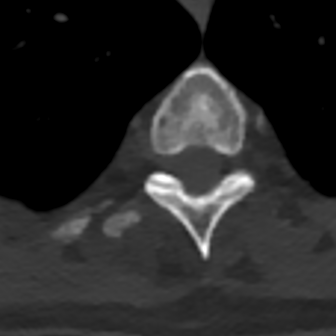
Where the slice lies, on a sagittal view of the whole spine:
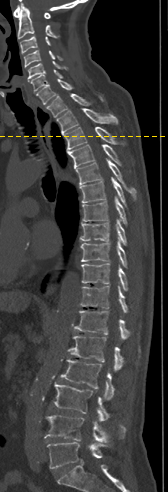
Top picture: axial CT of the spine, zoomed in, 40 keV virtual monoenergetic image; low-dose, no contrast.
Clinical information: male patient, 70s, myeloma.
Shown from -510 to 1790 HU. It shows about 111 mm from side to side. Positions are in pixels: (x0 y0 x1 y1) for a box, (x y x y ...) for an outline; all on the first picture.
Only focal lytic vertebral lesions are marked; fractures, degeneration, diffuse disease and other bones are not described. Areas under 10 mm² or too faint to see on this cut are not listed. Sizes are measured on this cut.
Levels in the slice: T3 and T4.
T3 lies at (144 66 253 255).
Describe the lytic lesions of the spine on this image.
No lytic lesion is recorded on this cut.